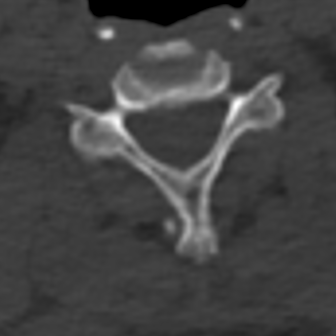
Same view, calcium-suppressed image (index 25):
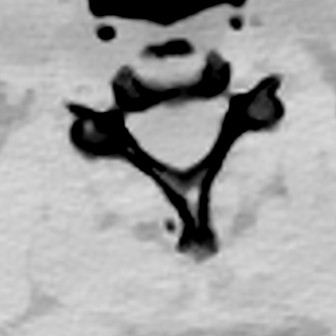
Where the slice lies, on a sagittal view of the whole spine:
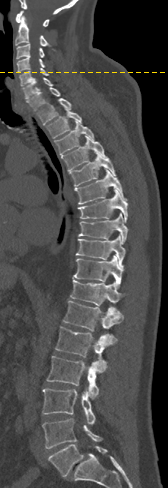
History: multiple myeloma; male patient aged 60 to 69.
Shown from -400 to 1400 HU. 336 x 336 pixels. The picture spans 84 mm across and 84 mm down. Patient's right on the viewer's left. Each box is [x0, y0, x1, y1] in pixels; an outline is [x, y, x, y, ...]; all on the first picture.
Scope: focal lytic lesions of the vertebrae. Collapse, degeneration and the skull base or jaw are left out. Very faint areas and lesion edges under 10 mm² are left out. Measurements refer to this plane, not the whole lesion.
First image: axial CT of the spine, zoomed in, standard (polyenergetic) image; non-contrast, dual-layer spectral CT.
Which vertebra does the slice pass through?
The slice cuts parts of C4 and C5.
The vertebra's cross-section is at [67, 51, 283, 260].
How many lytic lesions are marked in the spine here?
No lytic lesion is recorded on this cut.